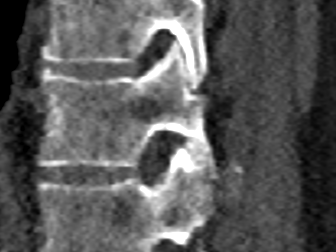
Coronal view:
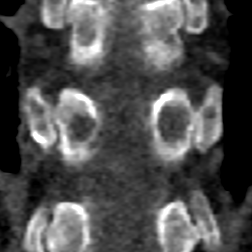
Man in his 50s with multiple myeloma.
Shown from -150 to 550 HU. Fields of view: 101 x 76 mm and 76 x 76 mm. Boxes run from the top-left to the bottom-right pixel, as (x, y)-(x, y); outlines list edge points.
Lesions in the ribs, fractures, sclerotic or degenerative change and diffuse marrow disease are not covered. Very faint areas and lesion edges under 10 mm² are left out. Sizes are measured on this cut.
Two enlarged CT reformats of a vertebra, sagittal then coronal, standard (polyenergetic) image; non-contrast, dual-layer spectral CT.
Region: thoracic spine.
The pictures are centered on T11. Neighbors in view: T10 and T12.
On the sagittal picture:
21 mm focal lytic lesion, outline (139, 98) (169, 103) (172, 109) (161, 112) (146, 123) (125, 116) (116, 129) (113, 129) (102, 116) (103, 111) (111, 110) (118, 103). 9 mm focal lytic lesion, at (112, 197)-(130, 226).
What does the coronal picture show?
Focal lytic lesion, 8 mm, at (70, 116)-(91, 141). Focal lytic lesion, 11 mm, at (158, 106)-(186, 139).
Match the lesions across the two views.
The lesion at (102, 98)-(172, 129) (sagittal) is the one at (70, 116)-(91, 141) (coronal): 21 mm front to back, 6 mm side to side, 9 mm tall.